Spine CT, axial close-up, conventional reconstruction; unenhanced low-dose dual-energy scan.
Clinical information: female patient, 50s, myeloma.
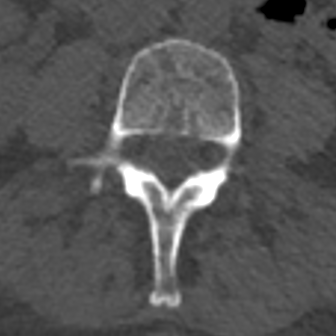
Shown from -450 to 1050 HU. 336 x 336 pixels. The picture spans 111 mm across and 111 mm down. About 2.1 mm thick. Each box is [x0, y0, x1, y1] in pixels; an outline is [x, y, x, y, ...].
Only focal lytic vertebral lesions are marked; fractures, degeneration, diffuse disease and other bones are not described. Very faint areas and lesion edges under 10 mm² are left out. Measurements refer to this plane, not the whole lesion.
Lumbar spine.
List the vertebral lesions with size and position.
9 mm osteolytic lesion, at [158, 49, 175, 71].
In all, one osteolytic lesion on this image.